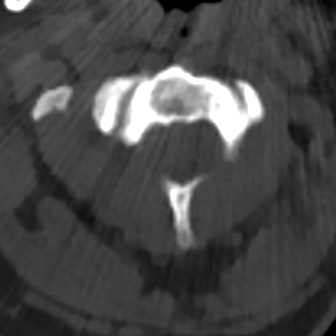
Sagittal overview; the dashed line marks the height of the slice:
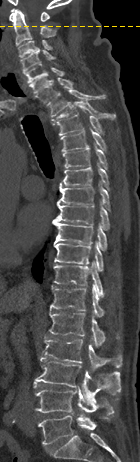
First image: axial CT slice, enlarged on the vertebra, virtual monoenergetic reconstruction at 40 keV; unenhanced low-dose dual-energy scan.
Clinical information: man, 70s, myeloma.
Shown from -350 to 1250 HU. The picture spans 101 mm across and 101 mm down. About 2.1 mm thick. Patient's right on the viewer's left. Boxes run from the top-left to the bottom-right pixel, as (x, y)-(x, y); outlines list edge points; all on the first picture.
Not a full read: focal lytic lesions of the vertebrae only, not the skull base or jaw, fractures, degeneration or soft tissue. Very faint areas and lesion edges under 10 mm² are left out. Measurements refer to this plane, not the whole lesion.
Levels in the slice: C1 and C2.
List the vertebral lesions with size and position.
No focal lytic lesion is marked on this image.